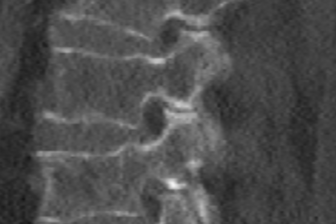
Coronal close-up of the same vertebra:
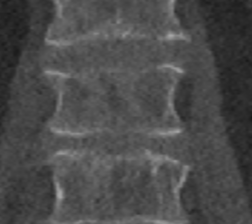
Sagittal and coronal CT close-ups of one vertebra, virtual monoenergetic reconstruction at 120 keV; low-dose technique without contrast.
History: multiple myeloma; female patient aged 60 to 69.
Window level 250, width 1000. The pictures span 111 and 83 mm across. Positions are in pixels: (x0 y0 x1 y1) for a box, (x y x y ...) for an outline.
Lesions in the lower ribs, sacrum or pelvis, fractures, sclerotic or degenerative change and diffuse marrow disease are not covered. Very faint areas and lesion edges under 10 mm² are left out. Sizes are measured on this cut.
Region: lumbar spine.
The pictures are centered on L2. Also in view: L1, L3 and L4.
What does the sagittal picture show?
- 16 mm osteolytic lesion, outline (131 77 140 83 139 94 128 97 129 106 122 107 113 115 106 115 97 107 110 97 106 93 106 88 119 86 125 79).
- 17 mm osteolytic lesion, at (54 162 101 194).
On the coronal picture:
10 mm osteolytic lesion, at (142 93 164 118).
16 mm osteolytic lesion, at (111 173 156 214).
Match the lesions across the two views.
Sagittal (97 77 140 115) matches coronal (142 93 164 118); AP 14 mm, transverse 7 mm, craniocaudal 13 mm.